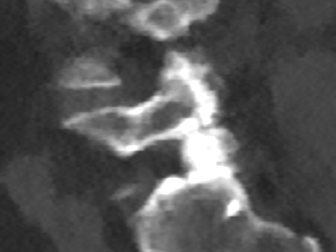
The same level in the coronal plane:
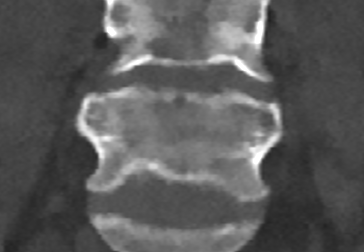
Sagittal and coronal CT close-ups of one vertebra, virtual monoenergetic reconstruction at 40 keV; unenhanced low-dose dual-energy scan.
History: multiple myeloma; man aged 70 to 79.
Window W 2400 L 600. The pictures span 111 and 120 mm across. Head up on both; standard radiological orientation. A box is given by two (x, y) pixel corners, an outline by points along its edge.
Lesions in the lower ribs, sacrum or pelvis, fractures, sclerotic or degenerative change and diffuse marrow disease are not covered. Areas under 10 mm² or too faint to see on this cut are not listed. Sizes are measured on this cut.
Lumbar spine.
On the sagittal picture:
Lytic lesion, 6 by 4 mm, at (109, 118)-(126, 129).
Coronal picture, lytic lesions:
Lytic lesion, 4 by 3 mm, at (261, 114)-(272, 125).
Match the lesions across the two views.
Sagittal (109, 118)-(126, 129) matches coronal (261, 114)-(272, 125); AP 6 mm, transverse 4 mm, craniocaudal 4 mm.